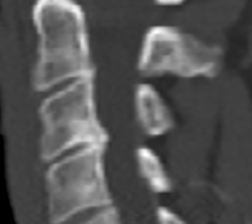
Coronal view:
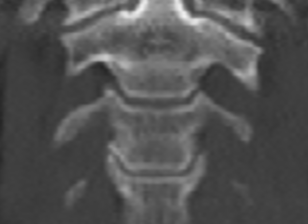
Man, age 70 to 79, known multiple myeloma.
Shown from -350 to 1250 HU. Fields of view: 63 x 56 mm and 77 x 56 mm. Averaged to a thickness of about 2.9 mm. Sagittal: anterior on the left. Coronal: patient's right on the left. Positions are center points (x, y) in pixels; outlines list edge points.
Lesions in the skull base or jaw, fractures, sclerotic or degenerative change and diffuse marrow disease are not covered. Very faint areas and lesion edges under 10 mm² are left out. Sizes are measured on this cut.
Sagittal and coronal CT close-ups of one vertebra, virtual monoenergetic reconstruction at 80 keV; low-dose technique without contrast.
Cervical spine.
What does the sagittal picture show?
No focal lytic lesion is marked on this image.
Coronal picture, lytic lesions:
No lytic lesion is recorded on this cut.